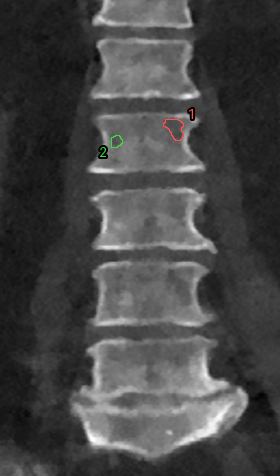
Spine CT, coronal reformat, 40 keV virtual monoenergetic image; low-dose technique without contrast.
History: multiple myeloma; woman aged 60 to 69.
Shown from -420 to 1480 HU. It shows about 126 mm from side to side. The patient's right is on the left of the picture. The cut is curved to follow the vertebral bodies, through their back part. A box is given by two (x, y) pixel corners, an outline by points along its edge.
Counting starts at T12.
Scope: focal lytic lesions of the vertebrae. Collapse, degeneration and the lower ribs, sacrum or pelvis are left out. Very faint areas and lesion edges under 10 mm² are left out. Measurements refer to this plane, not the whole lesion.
The image shows T12 to L5.
Levels:
T12: (92, 0)-(191, 27)
L1: (90, 39)-(198, 98)
L2: (88, 113)-(204, 172)
L3: (90, 188)-(215, 251)
L4: (91, 261)-(212, 326)
L5: (85, 336)-(227, 399)
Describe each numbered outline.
1. Focal lytic lesion, 11 by 7 mm, at (164, 120)-(182, 139).
2. Focal lytic lesion, 6 by 4 mm, at (112, 136)-(121, 146).